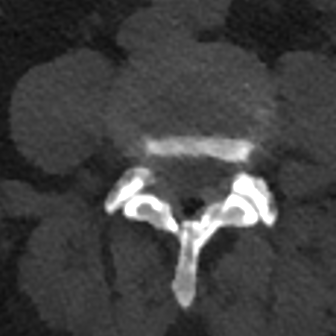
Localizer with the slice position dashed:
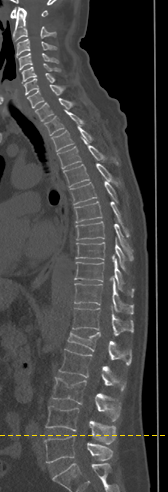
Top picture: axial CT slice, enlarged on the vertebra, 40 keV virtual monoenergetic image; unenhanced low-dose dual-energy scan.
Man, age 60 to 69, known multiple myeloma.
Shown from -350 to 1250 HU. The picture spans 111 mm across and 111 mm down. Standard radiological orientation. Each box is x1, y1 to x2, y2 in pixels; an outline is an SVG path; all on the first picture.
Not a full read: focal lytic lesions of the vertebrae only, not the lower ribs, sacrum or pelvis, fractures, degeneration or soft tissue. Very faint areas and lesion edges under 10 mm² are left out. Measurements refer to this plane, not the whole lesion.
Levels in the slice: L4 and L5.
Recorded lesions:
No lytic lesion was outlined on this cut.